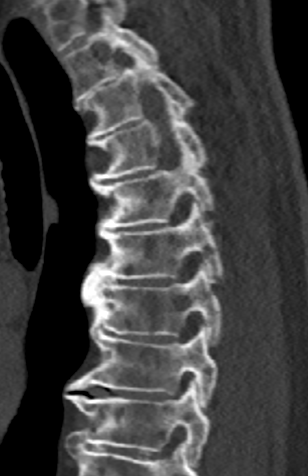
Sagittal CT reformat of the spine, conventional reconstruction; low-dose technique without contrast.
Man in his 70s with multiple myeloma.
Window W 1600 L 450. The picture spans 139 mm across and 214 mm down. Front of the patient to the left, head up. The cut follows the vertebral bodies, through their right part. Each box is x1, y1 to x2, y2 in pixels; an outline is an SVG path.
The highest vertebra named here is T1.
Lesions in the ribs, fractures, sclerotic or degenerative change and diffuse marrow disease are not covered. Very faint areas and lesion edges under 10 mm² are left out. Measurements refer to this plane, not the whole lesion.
Vertebrae in view: T1 to T10.
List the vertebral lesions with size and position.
[{"label": "osteolytic lesion", "size": "17 x 9 mm", "location": "x1=53 y1=5 x2=73 y2=41"},
{"label": "osteolytic lesion", "size": "6 x 5 mm", "location": "x1=79 y1=75 x2=89 y2=88"},
{"label": "osteolytic lesion", "size": "10 x 8 mm", "location": "x1=91 y1=43 x2=108 y2=63"},
{"label": "osteolytic lesion", "size": "5 x 4 mm", "location": "x1=146 y1=146 x2=156 y2=157"},
{"label": "osteolytic lesion", "size": "12 x 9 mm", "location": "x1=144 y1=180 x2=167 y2=202"},
{"label": "osteolytic lesion", "size": "4 x 3 mm", "location": "x1=125 y1=266 x2=132 y2=274"},
{"label": "osteolytic lesion", "size": "10 x 6 mm", "location": "x1=144 y1=237 x2=156 y2=259"},
{"label": "osteolytic lesion", "size": "5 x 3 mm", "location": "x1=167 y1=234 x2=173 y2=243"},
{"label": "osteolytic lesion", "size": "18 x 7 mm", "location": "x1=145 y1=292 x2=160 y2=330"},
{"label": "osteolytic lesion", "size": "8 x 7 mm", "location": "x1=172 y1=296 x2=189 y2=310"},
{"label": "osteolytic lesion", "size": "7 x 3 mm", "location": "x1=151 y1=431 x2=165 y2=438"}]